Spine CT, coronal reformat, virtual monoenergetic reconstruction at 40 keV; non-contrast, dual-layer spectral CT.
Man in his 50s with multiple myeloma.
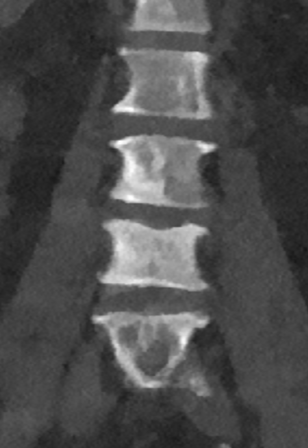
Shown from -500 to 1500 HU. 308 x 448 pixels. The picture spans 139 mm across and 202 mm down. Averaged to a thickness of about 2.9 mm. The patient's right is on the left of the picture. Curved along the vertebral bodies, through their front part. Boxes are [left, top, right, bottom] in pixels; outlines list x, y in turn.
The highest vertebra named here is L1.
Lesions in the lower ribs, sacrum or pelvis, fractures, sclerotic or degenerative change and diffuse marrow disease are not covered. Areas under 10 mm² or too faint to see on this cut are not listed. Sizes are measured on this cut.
The image shows L1 to L5.
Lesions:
5 x 4 mm focal osteolytic lesion, at [190, 102, 198, 112]. Focal osteolytic lesion, 10 x 7 mm, at [136, 150, 152, 172]. 24 x 13 mm focal osteolytic lesion, seen as 2 separate areas, of which the first was measured, outline [163, 325, 167, 327, 174, 337, 176, 347, 168, 353, 165, 363, 150, 377, 145, 375, 136, 366, 134, 357, 140, 354, 139, 349, 145, 352, 156, 340, 162, 339, 158, 334, 158, 328] and [119, 325, 137, 347].
Total: three focal osteolytic lesions. The largest measures 24 x 13 mm.